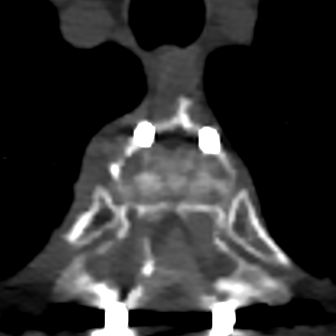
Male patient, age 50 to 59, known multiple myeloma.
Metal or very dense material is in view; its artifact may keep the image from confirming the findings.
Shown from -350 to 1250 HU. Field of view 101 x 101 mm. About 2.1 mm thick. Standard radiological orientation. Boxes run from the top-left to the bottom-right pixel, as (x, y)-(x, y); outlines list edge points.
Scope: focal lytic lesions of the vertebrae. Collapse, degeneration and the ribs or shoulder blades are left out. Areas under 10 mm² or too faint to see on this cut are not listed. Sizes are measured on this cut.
Transverse CT image centered on the spine, 40 keV virtual monoenergetic image; low-dose, no contrast.
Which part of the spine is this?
Region: thoracic spine.
Levels in the slice: T2 and T3.
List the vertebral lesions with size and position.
0.9 x 0.5 cm osteolytic lesion, at (126, 151)-(142, 180).